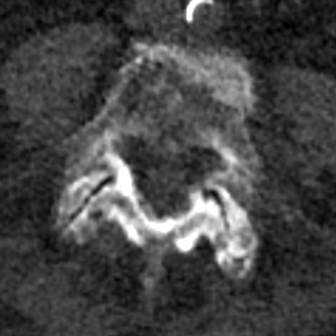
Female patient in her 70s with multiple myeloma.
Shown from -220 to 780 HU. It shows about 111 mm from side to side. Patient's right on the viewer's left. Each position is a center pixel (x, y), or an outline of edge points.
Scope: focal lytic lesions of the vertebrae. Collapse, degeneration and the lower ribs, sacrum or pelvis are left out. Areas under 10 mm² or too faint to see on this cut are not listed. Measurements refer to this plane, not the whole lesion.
Axial CT of the spine, zoomed in, standard (polyenergetic) image; low-dose, no contrast.
Region: lumbar spine.
Level: L5.
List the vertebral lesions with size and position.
9 by 6 mm focal osteolytic lesion, outline (181, 122) (185, 133) (179, 141) (169, 136) (160, 138) (163, 128).